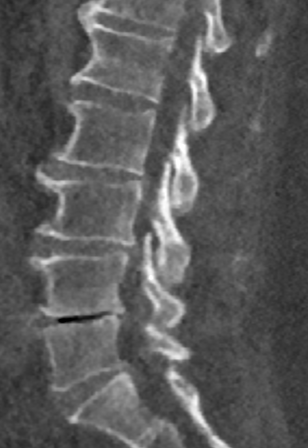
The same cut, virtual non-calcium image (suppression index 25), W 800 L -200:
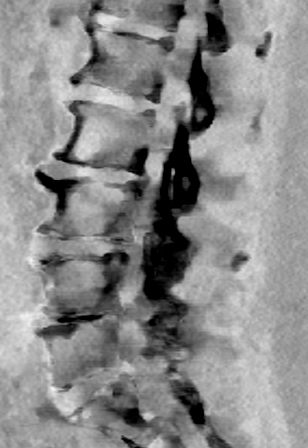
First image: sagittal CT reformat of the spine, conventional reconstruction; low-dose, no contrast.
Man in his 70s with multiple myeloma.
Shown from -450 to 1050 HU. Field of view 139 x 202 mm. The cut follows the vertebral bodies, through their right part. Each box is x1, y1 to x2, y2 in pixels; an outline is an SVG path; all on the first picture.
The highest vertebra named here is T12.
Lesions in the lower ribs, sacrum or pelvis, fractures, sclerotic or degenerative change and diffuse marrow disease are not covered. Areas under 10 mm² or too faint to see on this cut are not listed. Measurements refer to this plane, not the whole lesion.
Vertebrae in view: T12 to L5.
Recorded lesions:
Focal osteolytic lesion, 15 by 10 mm, at x1=76 y1=134 x2=100 y2=159.